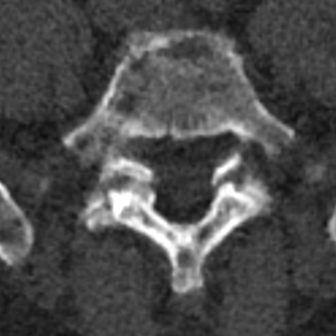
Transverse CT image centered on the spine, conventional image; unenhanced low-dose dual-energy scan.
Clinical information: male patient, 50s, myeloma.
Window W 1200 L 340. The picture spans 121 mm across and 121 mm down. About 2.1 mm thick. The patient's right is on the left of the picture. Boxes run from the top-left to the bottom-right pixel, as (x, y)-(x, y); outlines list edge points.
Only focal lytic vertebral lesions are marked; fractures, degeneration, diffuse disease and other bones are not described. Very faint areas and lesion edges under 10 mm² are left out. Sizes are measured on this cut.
Lumbar spine.
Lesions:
Focal osteolytic lesion, 7 mm, at (118, 94)-(134, 112). Focal osteolytic lesion, 16 mm, outline (195, 38) (198, 45) (207, 47) (201, 55) (195, 58) (174, 58) (165, 55) (166, 48). 7 mm focal osteolytic lesion, at (208, 83)-(226, 91).
Summary: three focal osteolytic lesions. Largest: 16 mm.